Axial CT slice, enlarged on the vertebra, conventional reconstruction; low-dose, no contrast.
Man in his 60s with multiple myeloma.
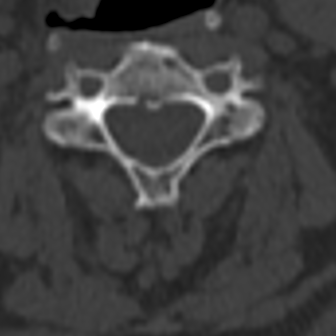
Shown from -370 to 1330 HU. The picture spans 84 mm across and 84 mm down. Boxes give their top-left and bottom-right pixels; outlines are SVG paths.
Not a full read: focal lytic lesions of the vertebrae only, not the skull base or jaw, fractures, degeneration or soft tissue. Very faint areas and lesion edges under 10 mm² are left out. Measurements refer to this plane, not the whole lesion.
The slice lies in the cervical spine.
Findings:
No lytic lesion was outlined on this cut.